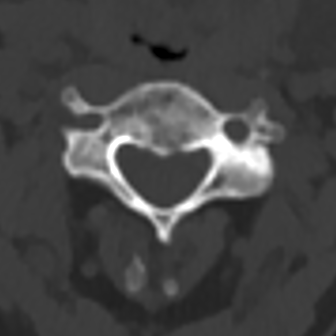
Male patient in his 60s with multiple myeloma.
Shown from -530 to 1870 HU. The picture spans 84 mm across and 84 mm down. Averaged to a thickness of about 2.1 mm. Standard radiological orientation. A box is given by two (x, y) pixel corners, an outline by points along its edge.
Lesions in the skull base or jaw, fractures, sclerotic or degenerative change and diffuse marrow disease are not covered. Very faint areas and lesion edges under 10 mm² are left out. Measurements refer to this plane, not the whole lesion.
Axial CT slice, enlarged on the vertebra, virtual monoenergetic reconstruction at 40 keV; unenhanced low-dose dual-energy scan.
Cervical spine.
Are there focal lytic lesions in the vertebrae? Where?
No focal lytic lesion is marked on this image.